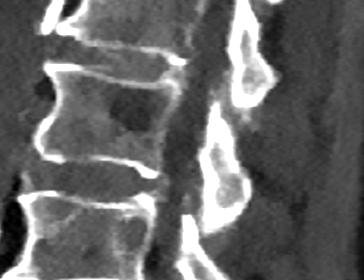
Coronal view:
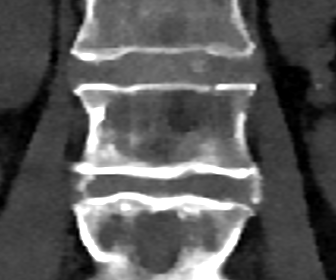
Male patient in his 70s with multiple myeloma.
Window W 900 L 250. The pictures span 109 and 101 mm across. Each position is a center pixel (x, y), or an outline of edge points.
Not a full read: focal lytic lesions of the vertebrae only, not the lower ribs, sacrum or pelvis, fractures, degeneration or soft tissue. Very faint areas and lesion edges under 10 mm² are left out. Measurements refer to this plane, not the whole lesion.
Spine CT, one level in sagittal and coronal reformats, monoenergetic 40 keV image; low-dose, no contrast.
Lumbar spine.
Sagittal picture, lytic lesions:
[{"label": "focal osteolytic lesion", "size": "13 x 6 mm", "location": "center (129, 118)"}]
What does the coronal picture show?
[{"label": "focal osteolytic lesion", "size": "9 x 6 mm", "location": "center (183, 122)"},
{"label": "focal osteolytic lesion", "size": "15 x 11 mm", "location": "center (160, 227)"}]
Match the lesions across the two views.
Sagittal center (129, 118) matches coronal center (183, 122); AP 12 mm, transverse 9 mm, craniocaudal 8 mm.